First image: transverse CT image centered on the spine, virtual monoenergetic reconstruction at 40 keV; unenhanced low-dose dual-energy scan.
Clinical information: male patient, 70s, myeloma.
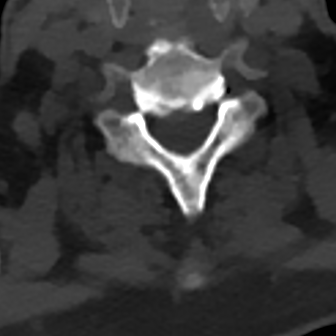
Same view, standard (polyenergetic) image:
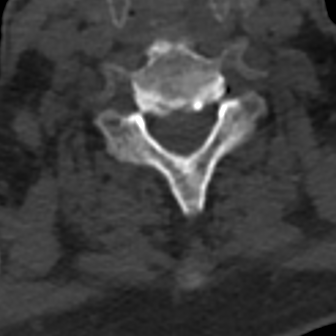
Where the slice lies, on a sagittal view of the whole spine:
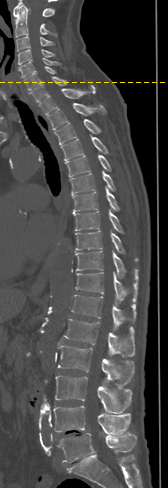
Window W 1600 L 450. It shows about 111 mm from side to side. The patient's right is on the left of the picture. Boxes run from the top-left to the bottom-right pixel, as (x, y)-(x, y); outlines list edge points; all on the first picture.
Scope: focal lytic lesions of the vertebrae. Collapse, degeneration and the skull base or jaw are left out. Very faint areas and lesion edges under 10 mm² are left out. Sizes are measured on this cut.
Levels in the slice: C6 and C7.
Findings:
No focal lytic lesion is marked on this image.